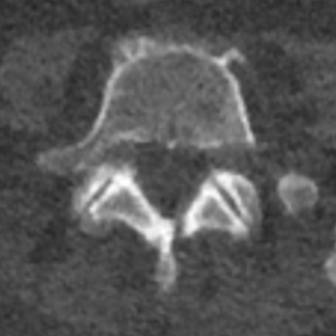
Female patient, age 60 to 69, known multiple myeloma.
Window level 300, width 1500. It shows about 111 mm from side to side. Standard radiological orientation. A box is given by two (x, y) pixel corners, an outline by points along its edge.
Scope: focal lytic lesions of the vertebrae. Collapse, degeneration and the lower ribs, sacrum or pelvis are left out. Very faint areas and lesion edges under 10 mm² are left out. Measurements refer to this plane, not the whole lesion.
Transverse CT image centered on the spine, conventional image; non-contrast, dual-layer spectral CT.
The slice lies in the lumbar spine.
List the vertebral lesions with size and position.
[{"label": "focal osteolytic lesion", "size": "8 x 6 mm", "location": "outline (209, 101) (219, 108) (216, 116) (207, 118) (198, 115) (197, 107)"}]